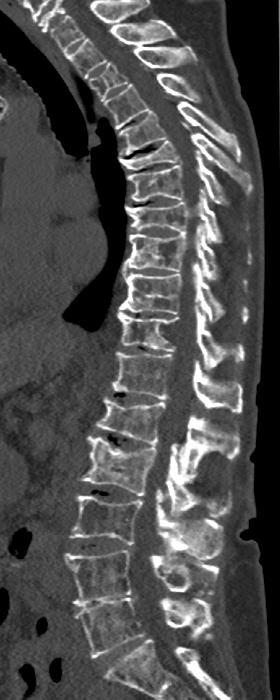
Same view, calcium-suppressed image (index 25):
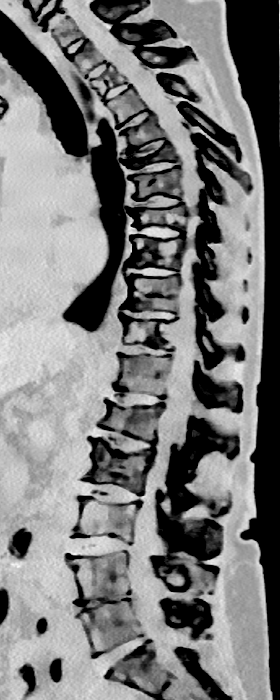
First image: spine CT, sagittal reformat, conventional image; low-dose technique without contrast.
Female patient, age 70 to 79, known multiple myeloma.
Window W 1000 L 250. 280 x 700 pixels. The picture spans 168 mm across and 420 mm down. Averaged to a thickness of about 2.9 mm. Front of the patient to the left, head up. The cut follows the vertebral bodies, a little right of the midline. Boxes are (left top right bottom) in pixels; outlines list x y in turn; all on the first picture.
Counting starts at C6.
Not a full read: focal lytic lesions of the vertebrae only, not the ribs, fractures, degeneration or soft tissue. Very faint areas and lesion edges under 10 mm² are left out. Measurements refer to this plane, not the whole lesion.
Vertebrae in view: C6 to L5.
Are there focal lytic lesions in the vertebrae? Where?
Partly shown osteolytic lesion, at (30 0 42 10).
6 mm osteolytic lesion, at (58 35 65 44).
7 mm osteolytic lesion, at (82 58 91 67).
10 mm osteolytic lesion, at (92 81 105 94).
15 mm osteolytic lesion, at (108 97 130 121).
6 mm osteolytic lesion, at (137 128 144 138).
5 mm osteolytic lesion, at (157 178 162 186).
11 mm osteolytic lesion, at (167 213 184 223).
7 mm osteolytic lesion, at (136 238 143 248).
16 mm osteolytic lesion, at (158 241 175 265).
12 mm osteolytic lesion, in 2 parts (size of the first), (134 280 151 295) and (154 286 169 308).
15 mm osteolytic lesion, at (130 323 152 341).
7 mm osteolytic lesion, at (147 363 156 373).
9 mm osteolytic lesion, at (111 416 123 427).
20 mm osteolytic lesion, in 2 parts (size of the first), (80 501 107 533) and (121 505 135 538).
23 mm osteolytic lesion, in 4 parts (size of the first), (76 559 91 596), (116 562 125 573), (96 571 106 581) and (119 579 126 590).
10 mm osteolytic lesion, at (168 574 184 585).
14 mm osteolytic lesion, in 2 parts (size of the first), (92 628 103 650) and (84 614 89 623).
10 mm osteolytic lesion, at (123 602 131 618).